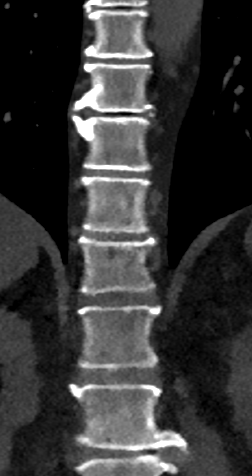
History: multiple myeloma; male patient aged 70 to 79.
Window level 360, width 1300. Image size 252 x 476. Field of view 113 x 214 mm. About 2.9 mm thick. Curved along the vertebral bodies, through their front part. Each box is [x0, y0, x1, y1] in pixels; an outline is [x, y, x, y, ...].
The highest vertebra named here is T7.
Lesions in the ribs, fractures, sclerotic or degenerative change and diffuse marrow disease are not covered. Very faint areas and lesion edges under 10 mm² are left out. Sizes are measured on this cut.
Coronal CT reformat of the spine, 40 keV virtual monoenergetic image; unenhanced low-dose dual-energy scan.
Vertebrae in view: T7 to L3.
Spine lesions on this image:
4 mm focal osteolytic lesion, at [126, 198, 133, 206].
6 mm focal osteolytic lesion, at [107, 247, 118, 258].